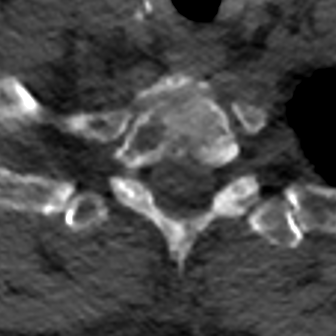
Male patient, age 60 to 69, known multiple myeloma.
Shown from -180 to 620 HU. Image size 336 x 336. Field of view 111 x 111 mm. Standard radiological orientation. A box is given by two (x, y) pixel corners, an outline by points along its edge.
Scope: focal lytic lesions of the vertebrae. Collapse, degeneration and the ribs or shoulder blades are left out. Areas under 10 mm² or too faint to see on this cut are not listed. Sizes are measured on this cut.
Axial CT slice, enlarged on the vertebra, standard (polyenergetic) image; non-contrast, dual-layer spectral CT.
Cervical and thoracic spine.
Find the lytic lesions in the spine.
| Finding | Size | Location |
|---|---|---|
| focal lytic lesion | 1.4 x 0.8 cm | outline (150, 115) (159, 115) (160, 122) (165, 127) (163, 138) (153, 149) (142, 151) (133, 149) (131, 146) (134, 137) (138, 129) (149, 121) |